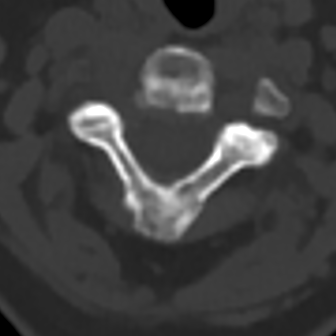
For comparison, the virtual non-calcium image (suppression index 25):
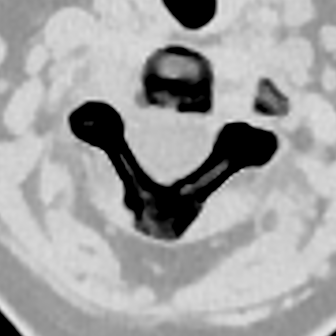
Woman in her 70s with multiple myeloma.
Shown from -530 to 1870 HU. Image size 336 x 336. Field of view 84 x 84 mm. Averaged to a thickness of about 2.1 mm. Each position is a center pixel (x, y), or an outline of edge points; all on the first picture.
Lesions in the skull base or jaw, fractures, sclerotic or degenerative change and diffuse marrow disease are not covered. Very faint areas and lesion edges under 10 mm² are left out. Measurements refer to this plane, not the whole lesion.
Top picture: spine CT, axial close-up, monoenergetic 40 keV image; non-contrast, dual-layer spectral CT.
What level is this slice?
The slice cuts parts of C2 and C3.
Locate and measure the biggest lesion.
No lytic lesion is recorded on this cut.